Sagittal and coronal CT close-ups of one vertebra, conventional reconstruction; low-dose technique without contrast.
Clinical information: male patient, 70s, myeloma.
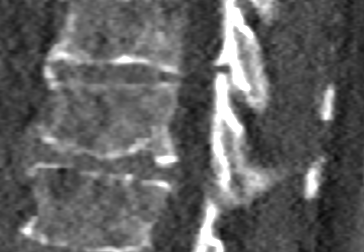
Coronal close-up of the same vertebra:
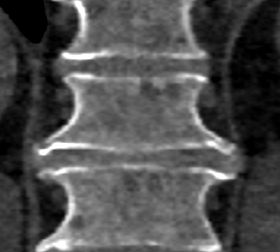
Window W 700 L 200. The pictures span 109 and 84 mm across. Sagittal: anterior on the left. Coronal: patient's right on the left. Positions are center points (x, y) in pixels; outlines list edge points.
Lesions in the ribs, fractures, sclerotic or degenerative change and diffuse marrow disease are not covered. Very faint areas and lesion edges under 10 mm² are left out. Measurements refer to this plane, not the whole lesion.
Thoracic spine.
The pictures are centered on T11. Neighbors in view: T9, T10 and T12.
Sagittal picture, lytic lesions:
Focal lytic lesion, 0.8 x 0.5 cm, at center (130, 13). Partly shown focal lytic lesion, at center (172, 9). Focal lytic lesion, 0.9 x 0.4 cm, at center (97, 103). Focal lytic lesion, 1.1 x 0.9 cm, at center (65, 184). 0.5 x 0.3 cm focal lytic lesion, at center (113, 239).
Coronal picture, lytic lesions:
0.8 x 0.4 cm focal lytic lesion, in 2 parts (size of the first), center (150, 92) and center (170, 92). 0.6 x 0.4 cm focal lytic lesion, at center (130, 181).
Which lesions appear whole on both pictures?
The lesion at center (65, 184) (sagittal) is the one at center (130, 181) (coronal): 10 mm front to back, 4 mm side to side, 10 mm tall.